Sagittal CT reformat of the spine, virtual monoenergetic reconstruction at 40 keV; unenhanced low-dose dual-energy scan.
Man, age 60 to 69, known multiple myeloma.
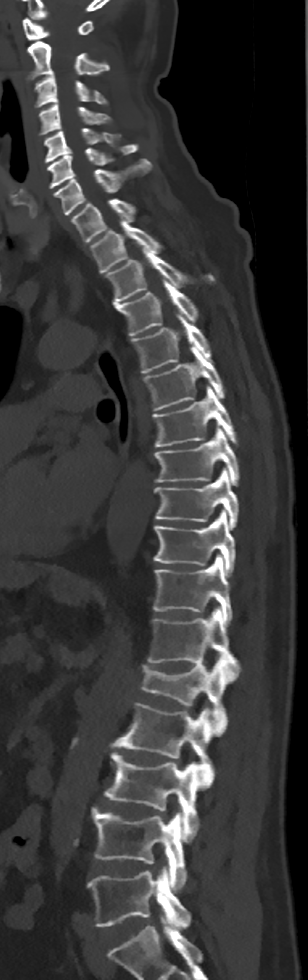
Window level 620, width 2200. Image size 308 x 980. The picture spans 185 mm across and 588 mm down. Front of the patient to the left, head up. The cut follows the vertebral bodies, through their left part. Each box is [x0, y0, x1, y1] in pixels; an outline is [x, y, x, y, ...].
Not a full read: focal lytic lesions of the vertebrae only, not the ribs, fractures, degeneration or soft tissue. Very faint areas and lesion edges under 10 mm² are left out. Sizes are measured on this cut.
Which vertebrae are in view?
Levels shown: C1 to L5.
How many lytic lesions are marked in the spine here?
Three focal osteolytic lesions.
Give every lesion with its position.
6 x 4 mm focal osteolytic lesion, at [78, 215, 85, 224].
14 x 10 mm focal osteolytic lesion, at [160, 721, 183, 738].
11 x 6 mm focal osteolytic lesion, at [126, 828, 143, 838].